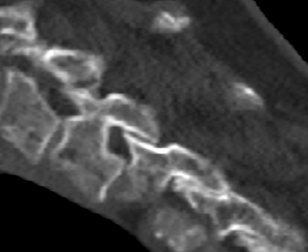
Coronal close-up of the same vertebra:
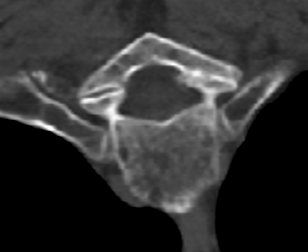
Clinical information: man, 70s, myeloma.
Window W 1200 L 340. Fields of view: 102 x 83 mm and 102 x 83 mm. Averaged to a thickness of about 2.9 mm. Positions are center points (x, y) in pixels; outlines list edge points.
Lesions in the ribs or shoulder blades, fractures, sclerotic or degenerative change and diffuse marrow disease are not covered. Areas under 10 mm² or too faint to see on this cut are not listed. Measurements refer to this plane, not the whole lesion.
Sagittal and coronal CT close-ups of one vertebra, conventional image; low-dose, no contrast.
The pictures show the cervical and thoracic spine.
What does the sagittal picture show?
0.6 x 0.4 cm focal lytic lesion, at center (68, 154).
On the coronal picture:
0.5 x 0.3 cm focal lytic lesion, at center (123, 153).
1.0 x 0.6 cm focal lytic lesion, in 2 parts (size of the first), outline (155, 151) (167, 153) (171, 160) (170, 171) (162, 172) (152, 161) (145, 159) (146, 153) and outline (146, 175) (159, 180) (159, 191) (162, 195) (156, 202) (151, 200); about 20 HU inside.
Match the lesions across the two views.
The lesion at center (68, 154) (sagittal) is the one at center (123, 153) (coronal).